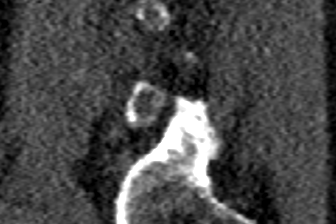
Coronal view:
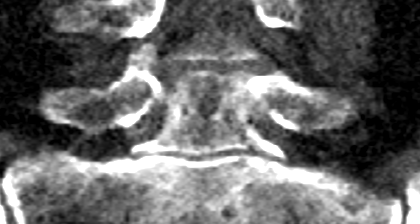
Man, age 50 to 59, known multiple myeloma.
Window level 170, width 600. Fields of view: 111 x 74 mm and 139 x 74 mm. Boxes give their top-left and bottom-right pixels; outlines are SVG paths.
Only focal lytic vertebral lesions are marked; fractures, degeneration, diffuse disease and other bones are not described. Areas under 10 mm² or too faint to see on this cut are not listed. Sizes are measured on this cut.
Spine CT, one level in sagittal and coronal reformats, standard (polyenergetic) image; low-dose technique without contrast.
The pictures show the lumbar spine.
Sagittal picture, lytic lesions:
Focal osteolytic lesion, 7 mm, at x1=136 y1=93 x2=150 y2=111.
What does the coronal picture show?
- Focal osteolytic lesion, 13 mm, at x1=76 y1=101 x2=113 y2=119.
- Focal osteolytic lesion, 10 mm, at x1=199 y1=89 x2=216 y2=118.
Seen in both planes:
Sagittal x1=136 y1=93 x2=150 y2=111 matches coronal x1=76 y1=101 x2=113 y2=119; AP 5 mm, transverse 12 mm, craniocaudal 6 mm.